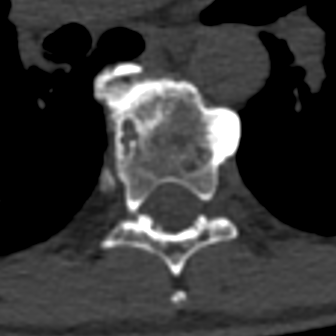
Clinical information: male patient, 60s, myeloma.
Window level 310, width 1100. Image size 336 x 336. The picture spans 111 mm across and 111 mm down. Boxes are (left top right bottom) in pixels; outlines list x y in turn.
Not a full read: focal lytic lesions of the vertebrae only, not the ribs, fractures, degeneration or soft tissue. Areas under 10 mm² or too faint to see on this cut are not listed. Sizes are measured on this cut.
Transverse CT image centered on the spine, standard (polyenergetic) image; non-contrast, dual-layer spectral CT.
Thoracic spine.
The vertebra's cross-section is at (97 76 238 273).
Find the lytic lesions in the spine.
Osteolytic lesion, 0.6 x 0.4 cm, at (171 135 188 148).
Total: one osteolytic lesion.